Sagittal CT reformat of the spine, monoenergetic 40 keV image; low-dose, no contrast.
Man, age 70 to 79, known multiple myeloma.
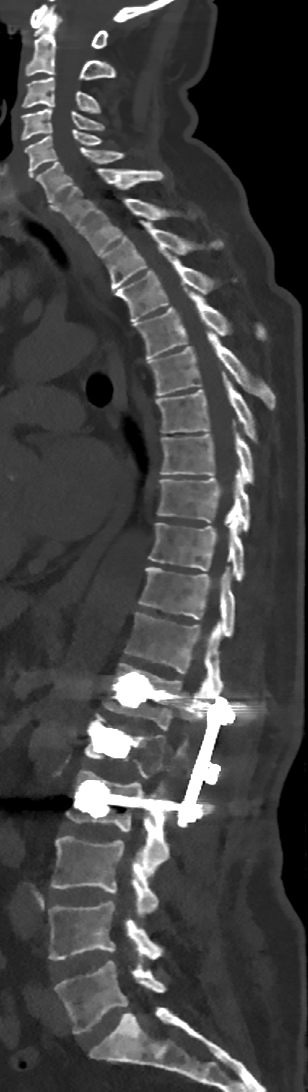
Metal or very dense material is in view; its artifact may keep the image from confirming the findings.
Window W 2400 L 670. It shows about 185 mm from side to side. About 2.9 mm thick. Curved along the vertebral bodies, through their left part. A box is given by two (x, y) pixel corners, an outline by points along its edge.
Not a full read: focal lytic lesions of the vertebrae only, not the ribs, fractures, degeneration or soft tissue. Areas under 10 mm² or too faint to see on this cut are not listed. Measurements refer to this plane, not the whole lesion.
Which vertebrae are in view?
The image shows C1 to L5.
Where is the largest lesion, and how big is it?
Focal lytic lesion, 0.7 x 0.5 cm, at (115, 271)-(122, 281).
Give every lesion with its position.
Focal lytic lesion, 0.7 x 0.5 cm, at (115, 271)-(122, 281).
Focal lytic lesion, 0.4 x 0.3 cm, at (180, 400)-(185, 405).